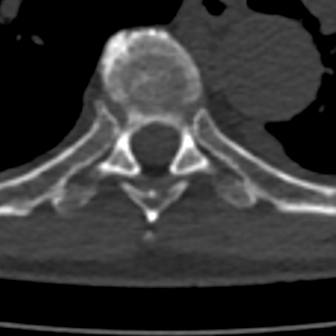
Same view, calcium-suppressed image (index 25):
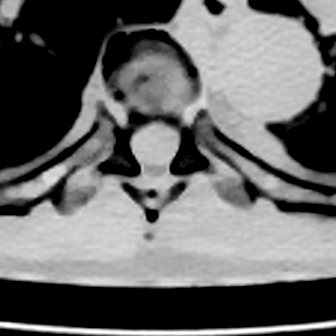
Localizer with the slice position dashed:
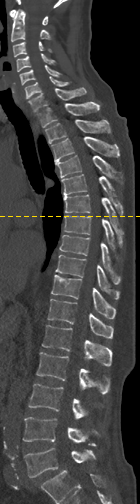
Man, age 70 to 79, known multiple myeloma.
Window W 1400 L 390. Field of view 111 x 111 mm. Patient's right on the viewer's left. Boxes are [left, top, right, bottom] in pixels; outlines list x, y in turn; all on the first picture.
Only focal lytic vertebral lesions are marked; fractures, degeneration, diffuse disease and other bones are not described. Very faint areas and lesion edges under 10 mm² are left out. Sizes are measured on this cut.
Top picture: spine CT, axial close-up, conventional image; non-contrast, dual-layer spectral CT.
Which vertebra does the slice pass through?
The slice cuts parts of T6 and T7.
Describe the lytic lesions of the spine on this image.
No focal lytic lesion is marked on this image.